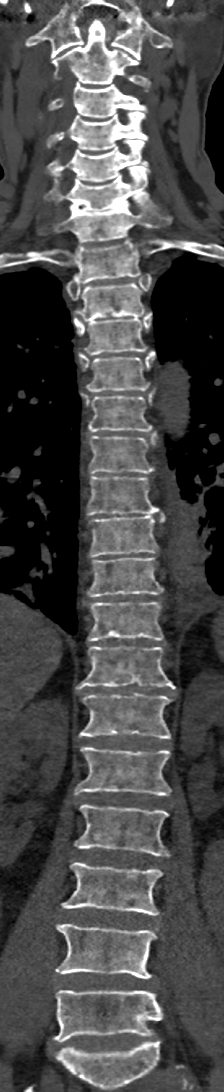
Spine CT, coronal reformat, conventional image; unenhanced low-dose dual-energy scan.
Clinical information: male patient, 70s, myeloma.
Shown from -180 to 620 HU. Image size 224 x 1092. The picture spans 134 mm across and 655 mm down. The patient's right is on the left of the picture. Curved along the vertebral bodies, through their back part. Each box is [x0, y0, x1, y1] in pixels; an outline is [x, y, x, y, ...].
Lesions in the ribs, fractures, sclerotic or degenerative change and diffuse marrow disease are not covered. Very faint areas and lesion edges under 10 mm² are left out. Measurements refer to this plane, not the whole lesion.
The image shows C1 to L5.
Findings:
- 0.9 x 0.6 cm focal lytic lesion, at [109, 297, 120, 310].
- 0.5 x 0.3 cm focal lytic lesion, at [134, 340, 139, 347].
- 0.7 x 0.6 cm focal lytic lesion, at [93, 418, 102, 427].
- 0.6 x 0.3 cm focal lytic lesion, at [93, 501, 102, 506].
- 0.8 x 0.5 cm focal lytic lesion, at [100, 584, 111, 592].
- 0.9 x 0.4 cm focal lytic lesion, at [106, 563, 112, 576].
- 0.9 x 0.4 cm focal lytic lesion, at [98, 621, 107, 634].
- 0.6 x 0.3 cm focal lytic lesion, at [129, 724, 137, 728].